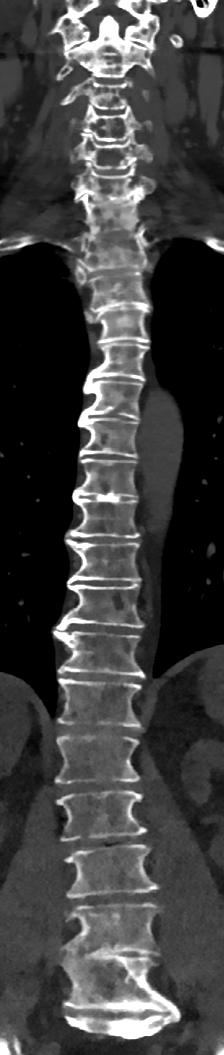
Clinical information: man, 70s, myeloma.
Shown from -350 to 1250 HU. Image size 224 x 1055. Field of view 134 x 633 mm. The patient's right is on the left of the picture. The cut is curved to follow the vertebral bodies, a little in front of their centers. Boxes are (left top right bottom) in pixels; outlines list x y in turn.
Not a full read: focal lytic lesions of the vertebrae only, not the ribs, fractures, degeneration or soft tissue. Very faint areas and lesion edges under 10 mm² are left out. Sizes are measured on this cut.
Coronal reconstruction of a spine CT, 40 keV virtual monoenergetic image; unenhanced low-dose dual-energy scan.
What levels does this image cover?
The image shows C1 to L5.
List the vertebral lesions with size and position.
- 11 mm focal osteolytic lesion, in 2 parts (size of the first), (104 53 121 63) and (105 47 115 52).
- 8 mm focal osteolytic lesion, in 2 parts (size of the first), (119 87 130 98) and (107 96 118 106).
- 11 mm focal osteolytic lesion, at (90 119 106 136).
- 12 mm focal osteolytic lesion, at (111 118 124 137).
- 7 mm focal osteolytic lesion, at (88 140 93 150).
- 18 mm focal osteolytic lesion, at (96 149 124 166).
- 11 mm focal osteolytic lesion, at (98 179 112 193).
- 5 mm focal osteolytic lesion, at (93 209 100 215).
- 9 mm focal osteolytic lesion, at (101 219 113 229).
- 6 mm focal osteolytic lesion, in 2 parts (size of the first), (88 255 97 263) and (88 242 95 251).
- 22 mm focal osteolytic lesion, at (103 239 138 251).
- 5 mm focal osteolytic lesion, at (95 280 99 288).
- 4 mm focal osteolytic lesion, at (134 331 140 335).
- 8 mm focal osteolytic lesion, at (127 347 136 357).
- 12 mm focal osteolytic lesion, in 2 parts (size of the first), (114 403 134 411) and (124 386 137 397).
- 5 mm focal osteolytic lesion, at (91 444 98 449).
- 7 mm focal osteolytic lesion, at (101 433 106 444).
- 8 mm focal osteolytic lesion, at (101 481 110 493).
- 13 mm focal osteolytic lesion, in 2 parts (size of the first), (95 502 115 516) and (94 520 111 531).
- 10 mm focal osteolytic lesion, at (109 548 124 558).
- 12 mm focal osteolytic lesion, in 3 parts (size of the first), (112 591 123 610), (124 614 134 623) and (129 590 134 602).
- 8 mm focal osteolytic lesion, at (124 641 129 653).
- 5 mm focal osteolytic lesion, at (124 742 131 747).
- 11 mm focal osteolytic lesion, at (110 810 121 825).
- 5 mm focal osteolytic lesion, at (118 878 124 885).
- 23 mm focal osteolytic lesion, outline (109 963 112 963 113 967 124 968 127 971 127 974 123 980 118 977 111 980 115 984 113 989 114 993 111 999 107 999 103 996 103 993 106 989 95 983 96 976 91 971 94 966 106 968).